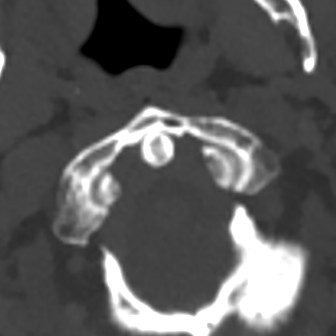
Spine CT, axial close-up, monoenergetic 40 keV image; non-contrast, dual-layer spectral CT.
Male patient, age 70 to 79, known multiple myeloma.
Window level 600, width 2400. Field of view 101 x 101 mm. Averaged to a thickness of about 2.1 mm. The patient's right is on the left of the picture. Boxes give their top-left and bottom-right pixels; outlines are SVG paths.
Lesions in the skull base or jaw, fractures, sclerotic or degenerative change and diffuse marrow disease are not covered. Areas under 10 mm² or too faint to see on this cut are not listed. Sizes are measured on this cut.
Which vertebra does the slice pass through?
Levels in the slice: C1 and C2.
The vertebra's cross-section is at x1=53 y1=107 x2=277 y2=243.
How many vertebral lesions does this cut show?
No lytic lesion was outlined on this cut.